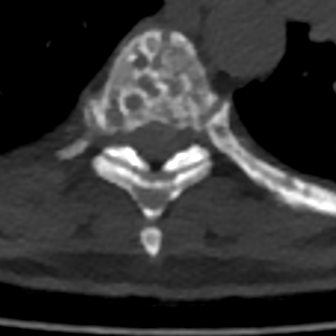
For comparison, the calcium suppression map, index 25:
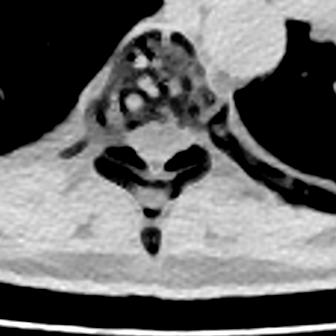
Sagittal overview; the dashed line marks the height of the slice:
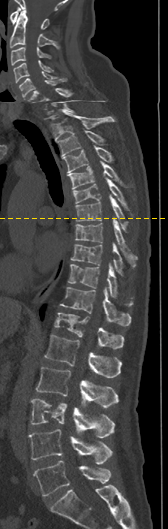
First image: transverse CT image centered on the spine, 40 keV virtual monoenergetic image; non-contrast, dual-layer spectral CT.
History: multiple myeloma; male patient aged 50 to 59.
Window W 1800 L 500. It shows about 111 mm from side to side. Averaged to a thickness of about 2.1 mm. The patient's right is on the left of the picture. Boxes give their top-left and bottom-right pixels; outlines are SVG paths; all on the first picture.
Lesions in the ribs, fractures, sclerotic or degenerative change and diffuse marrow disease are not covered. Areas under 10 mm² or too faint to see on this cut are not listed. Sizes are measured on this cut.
Levels in the slice: T6, T7 and T8.
T7 lies at x1=93 y1=29 x2=214 y2=217.
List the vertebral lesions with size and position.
[{"label": "lytic lesion", "size": "12 x 6 mm", "location": "outline M113 91L119 93L116 98L122 113V124L119 126L112 125L105 118L106 112L111 107Z"},
{"label": "lytic lesion", "size": "6 x 5 mm", "location": "x1=126 y1=94 x2=142 y2=110"},
{"label": "lytic lesion", "size": "6 x 4 mm", "location": "x1=132 y1=53 x2=147 y2=69"},
{"label": "lytic lesion", "size": "8 x 4 mm", "location": "x1=138 y1=76 x2=157 y2=96"},
{"label": "lytic lesion", "size": "5 x 2 mm", "location": "x1=153 y1=56 x2=160 y2=69"},
{"label": "lytic lesion", "size": "8 x 5 mm", "location": "x1=166 y1=72 x2=181 y2=96"}]